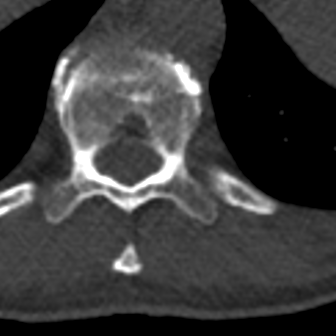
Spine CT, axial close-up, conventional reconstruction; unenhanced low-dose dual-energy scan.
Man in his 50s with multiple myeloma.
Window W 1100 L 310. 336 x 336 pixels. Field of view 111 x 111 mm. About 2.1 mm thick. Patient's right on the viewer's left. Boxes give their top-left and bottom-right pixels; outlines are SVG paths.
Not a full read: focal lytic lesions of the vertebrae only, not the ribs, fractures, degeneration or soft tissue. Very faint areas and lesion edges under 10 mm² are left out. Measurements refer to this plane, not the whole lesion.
Thoracic spine.
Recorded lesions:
11 x 7 mm osteolytic lesion, at x1=115 y1=115 x2=147 y2=138.
Summary: one osteolytic lesion.